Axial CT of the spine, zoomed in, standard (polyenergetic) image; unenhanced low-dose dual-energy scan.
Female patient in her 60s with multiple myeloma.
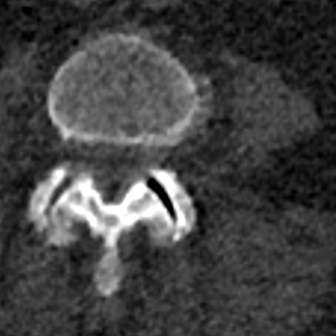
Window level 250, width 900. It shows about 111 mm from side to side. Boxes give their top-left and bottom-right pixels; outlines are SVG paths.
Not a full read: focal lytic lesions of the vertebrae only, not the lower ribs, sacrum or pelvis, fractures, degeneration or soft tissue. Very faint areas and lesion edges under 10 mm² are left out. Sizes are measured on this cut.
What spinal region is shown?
Region: lumbar spine.
The slice cuts parts of L4 and L5.
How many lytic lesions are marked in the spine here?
No lytic lesion is recorded on this cut.